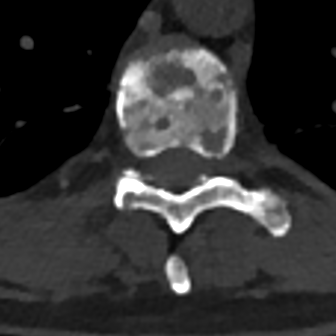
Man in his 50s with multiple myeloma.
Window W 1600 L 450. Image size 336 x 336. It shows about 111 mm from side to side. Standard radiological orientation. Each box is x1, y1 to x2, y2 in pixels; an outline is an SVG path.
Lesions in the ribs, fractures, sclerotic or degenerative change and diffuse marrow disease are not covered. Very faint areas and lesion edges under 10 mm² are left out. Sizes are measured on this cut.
Transverse CT image centered on the spine, virtual monoenergetic reconstruction at 40 keV; unenhanced low-dose dual-energy scan.
The slice lies in the thoracic spine.
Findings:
Osteolytic lesion, 5 x 4 mm, at x1=155 y1=118 x2=169 y2=129.
Osteolytic lesion, 9 x 7 mm, seen as 2 separate areas, of which the first was measured, x1=203 y1=128 x2=225 y2=152 and x1=209 y1=91 x2=222 y2=102.